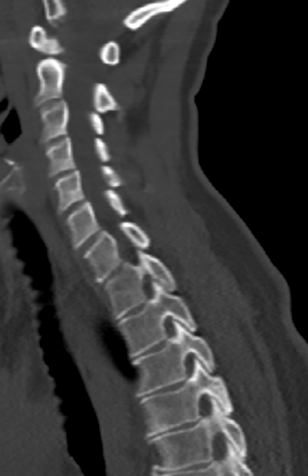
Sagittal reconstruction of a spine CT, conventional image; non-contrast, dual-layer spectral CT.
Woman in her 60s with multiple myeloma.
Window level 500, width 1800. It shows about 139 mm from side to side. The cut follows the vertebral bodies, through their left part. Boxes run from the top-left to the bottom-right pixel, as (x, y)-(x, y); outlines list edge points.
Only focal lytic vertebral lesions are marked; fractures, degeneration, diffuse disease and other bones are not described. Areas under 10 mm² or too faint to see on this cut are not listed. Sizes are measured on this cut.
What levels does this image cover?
The image shows C1 to T6.
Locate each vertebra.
C1: (29, 25)-(120, 64)
C2: (36, 58)-(115, 111)
C3: (40, 101)-(104, 140)
C4: (47, 137)-(108, 174)
C5: (55, 165)-(120, 212)
C6: (67, 191)-(128, 248)
C7: (84, 221)-(150, 281)
T1: (105, 252)-(176, 318)
T2: (118, 281)-(196, 355)
T3: (133, 322)-(215, 395)
T4: (141, 360)-(232, 435)
T5: (151, 399)-(248, 470)
T6: (153, 445)-(252, 475)
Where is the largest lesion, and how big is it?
No focal lytic lesion is marked on this image.